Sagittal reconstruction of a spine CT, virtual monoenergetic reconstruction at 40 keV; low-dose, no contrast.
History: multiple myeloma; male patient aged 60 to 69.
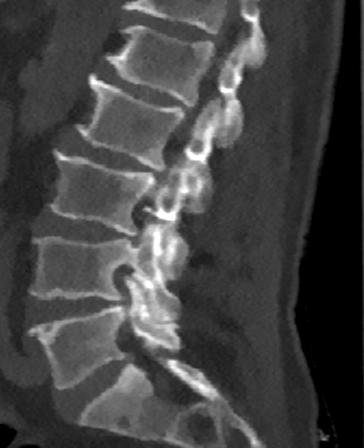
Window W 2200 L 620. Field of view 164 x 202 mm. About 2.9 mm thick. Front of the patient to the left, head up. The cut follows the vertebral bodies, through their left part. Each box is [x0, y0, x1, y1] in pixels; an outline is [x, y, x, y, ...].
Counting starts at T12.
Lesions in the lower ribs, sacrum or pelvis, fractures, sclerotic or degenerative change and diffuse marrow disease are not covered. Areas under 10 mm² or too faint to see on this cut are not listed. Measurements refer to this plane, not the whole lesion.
Levels shown: T12 to L5.
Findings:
| Finding | Size | Location |
|---|---|---|
| focal osteolytic lesion | partly visible | [154, 0, 176, 5] |
| focal osteolytic lesion | 11 x 8 mm | [129, 114, 150, 132] |